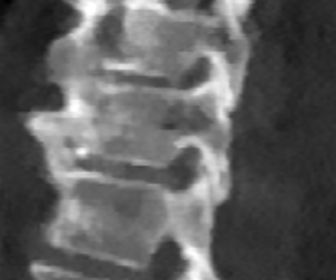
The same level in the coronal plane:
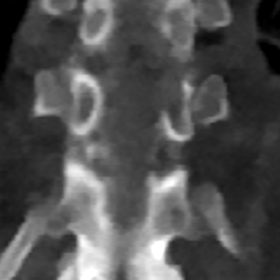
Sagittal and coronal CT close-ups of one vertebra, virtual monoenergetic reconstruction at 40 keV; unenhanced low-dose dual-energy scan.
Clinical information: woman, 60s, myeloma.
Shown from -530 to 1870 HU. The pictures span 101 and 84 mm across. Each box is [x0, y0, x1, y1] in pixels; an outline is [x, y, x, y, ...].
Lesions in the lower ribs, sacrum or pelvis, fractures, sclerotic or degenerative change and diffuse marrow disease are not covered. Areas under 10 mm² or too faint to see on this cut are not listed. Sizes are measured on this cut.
Region: thoracic and lumbar spine.
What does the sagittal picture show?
Focal lytic lesion, 10 x 6 mm, at [96, 16, 117, 50].
Focal lytic lesion, 15 x 8 mm, at [161, 105, 210, 131].
Focal lytic lesion, 8 x 5 mm, at [115, 200, 137, 217].
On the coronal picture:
Focal lytic lesion, 8 x 4 mm, at [80, 93, 92, 118].
Focal lytic lesion, 14 x 11 mm, outline [162, 77, 180, 78, 181, 95, 176, 121, 168, 112, 168, 104, 159, 104, 153, 98, 143, 97, 146, 91, 156, 87, 155, 82].
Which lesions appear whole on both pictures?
Sagittal [161, 105, 210, 131] matches coronal [80, 93, 92, 118]; AP 15 mm, transverse 4 mm, craniocaudal 8 mm.